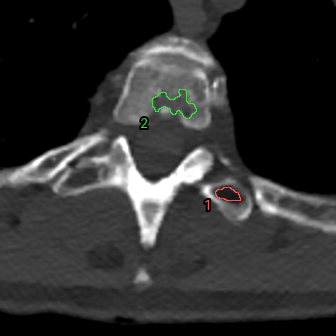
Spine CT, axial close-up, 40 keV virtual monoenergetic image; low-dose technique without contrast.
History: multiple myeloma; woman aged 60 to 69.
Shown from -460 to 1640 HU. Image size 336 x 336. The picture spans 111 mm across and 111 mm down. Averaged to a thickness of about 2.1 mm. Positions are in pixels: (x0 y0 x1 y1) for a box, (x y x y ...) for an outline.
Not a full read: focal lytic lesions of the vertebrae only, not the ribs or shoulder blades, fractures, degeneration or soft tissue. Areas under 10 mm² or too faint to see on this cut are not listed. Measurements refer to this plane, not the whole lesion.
Thoracic spine.
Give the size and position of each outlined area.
1. 0.8 x 0.4 cm lytic lesion, at (216 188 239 199).
2. 1.4 x 0.9 cm lytic lesion, outline (180 90 185 91 185 101 192 104 195 109 188 117 184 116 179 109 173 113 165 105 156 110 153 105 154 98 164 93 169 100 174 100 181 95).